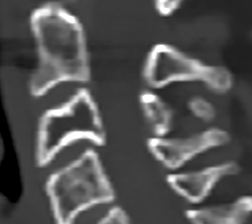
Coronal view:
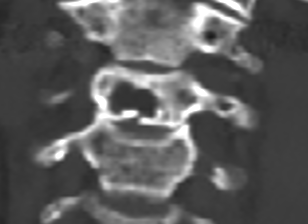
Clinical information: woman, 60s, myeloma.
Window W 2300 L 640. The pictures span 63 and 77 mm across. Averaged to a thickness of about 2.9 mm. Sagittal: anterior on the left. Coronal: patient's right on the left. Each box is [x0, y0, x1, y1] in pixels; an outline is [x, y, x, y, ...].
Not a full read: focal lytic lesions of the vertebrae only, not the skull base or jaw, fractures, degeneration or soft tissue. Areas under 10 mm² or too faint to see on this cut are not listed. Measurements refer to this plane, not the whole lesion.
Sagittal and coronal CT close-ups of one vertebra, virtual monoenergetic reconstruction at 40 keV; low-dose, no contrast.
Region: cervical spine.
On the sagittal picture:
Focal osteolytic lesion, 10 by 4 mm, outline [49, 26, 53, 27, 57, 41, 73, 47, 71, 58, 64, 58, 61, 52, 47, 45].
Focal osteolytic lesion, 14 by 7 mm, outline [79, 104, 88, 108, 92, 127, 72, 128, 54, 144, 48, 144, 51, 123, 57, 117, 71, 115].
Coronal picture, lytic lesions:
- Focal osteolytic lesion, 12 by 8 mm, outline [120, 82, 128, 82, 136, 89, 147, 89, 156, 97, 156, 106, 150, 115, 146, 116, 134, 107, 118, 111, 111, 108, 111, 95].
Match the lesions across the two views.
The lesion at [47, 104, 92, 145] (sagittal) is the one at [111, 82, 156, 116] (coronal): 11 mm front to back, 11 mm side to side, 10 mm tall.